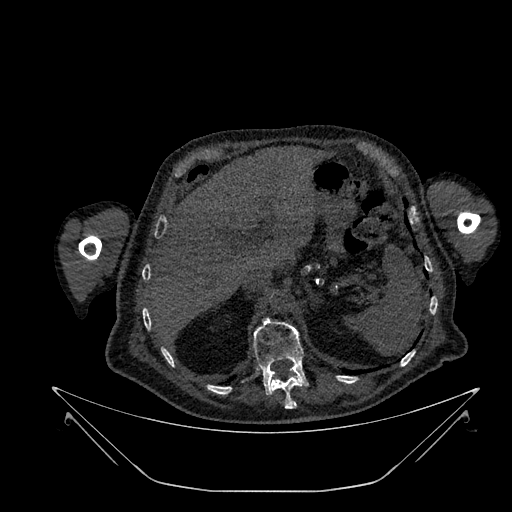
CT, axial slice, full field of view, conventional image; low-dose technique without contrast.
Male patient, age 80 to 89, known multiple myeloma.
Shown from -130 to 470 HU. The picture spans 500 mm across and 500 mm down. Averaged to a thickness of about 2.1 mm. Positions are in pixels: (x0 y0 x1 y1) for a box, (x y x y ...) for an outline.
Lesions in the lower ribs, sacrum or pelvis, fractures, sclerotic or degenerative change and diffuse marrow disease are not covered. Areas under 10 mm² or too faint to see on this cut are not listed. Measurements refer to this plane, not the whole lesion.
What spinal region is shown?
Region: thoracic and lumbar spine.
The vertebra's cross-section is at (254 319 307 393).
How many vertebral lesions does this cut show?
Two focal lytic lesions.
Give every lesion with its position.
Focal lytic lesion, 1.5 x 0.8 cm, at (258 342 269 353).
Focal lytic lesion, 1.4 x 0.8 cm, at (277 328 290 336).